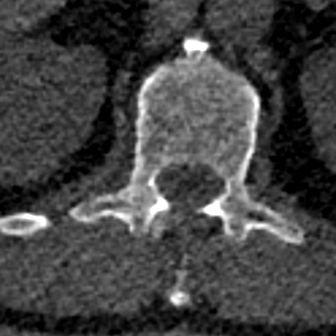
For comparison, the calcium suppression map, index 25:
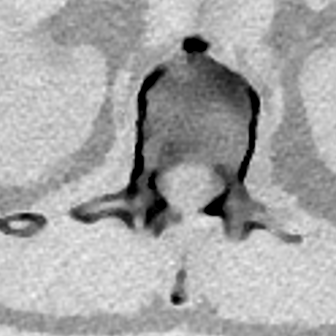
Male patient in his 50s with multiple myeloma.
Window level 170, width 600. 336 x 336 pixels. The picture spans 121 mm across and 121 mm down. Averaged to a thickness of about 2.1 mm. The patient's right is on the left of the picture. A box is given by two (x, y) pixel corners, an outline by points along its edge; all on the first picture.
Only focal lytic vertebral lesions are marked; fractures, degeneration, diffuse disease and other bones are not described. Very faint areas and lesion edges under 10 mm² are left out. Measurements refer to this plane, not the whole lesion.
First image: axial CT slice, enlarged on the vertebra, standard (polyenergetic) image; low-dose, no contrast.
Lumbar spine.
Lesions:
No focal lytic lesion is marked on this image.